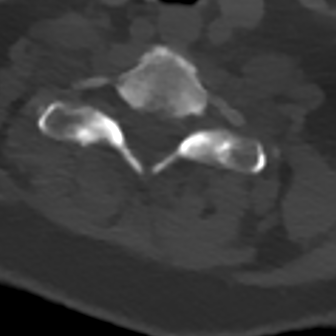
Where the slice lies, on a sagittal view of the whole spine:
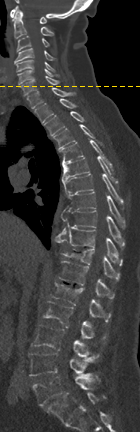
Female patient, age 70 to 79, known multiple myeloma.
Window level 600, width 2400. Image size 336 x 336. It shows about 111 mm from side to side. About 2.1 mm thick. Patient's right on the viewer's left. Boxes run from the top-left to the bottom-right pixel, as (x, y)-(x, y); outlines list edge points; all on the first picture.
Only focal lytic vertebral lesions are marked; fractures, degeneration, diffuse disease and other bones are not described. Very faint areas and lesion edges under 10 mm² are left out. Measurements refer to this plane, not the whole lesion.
Top picture: transverse CT image centered on the spine, monoenergetic 40 keV image; non-contrast, dual-layer spectral CT.
The slice cuts parts of C7 and T1.
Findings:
No lytic lesion was outlined on this cut.